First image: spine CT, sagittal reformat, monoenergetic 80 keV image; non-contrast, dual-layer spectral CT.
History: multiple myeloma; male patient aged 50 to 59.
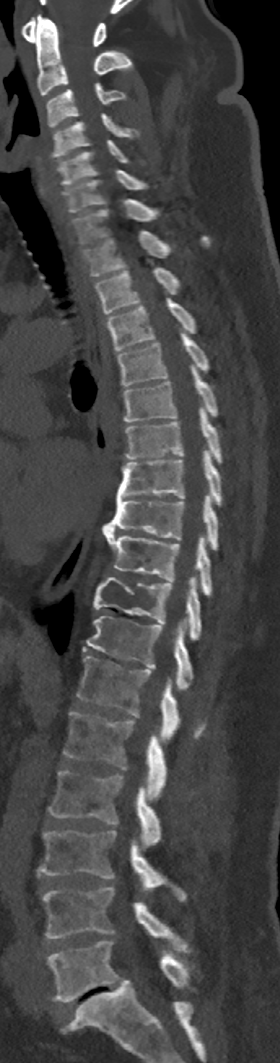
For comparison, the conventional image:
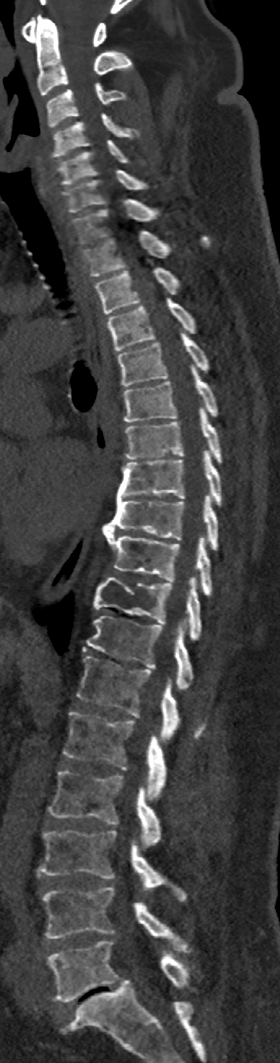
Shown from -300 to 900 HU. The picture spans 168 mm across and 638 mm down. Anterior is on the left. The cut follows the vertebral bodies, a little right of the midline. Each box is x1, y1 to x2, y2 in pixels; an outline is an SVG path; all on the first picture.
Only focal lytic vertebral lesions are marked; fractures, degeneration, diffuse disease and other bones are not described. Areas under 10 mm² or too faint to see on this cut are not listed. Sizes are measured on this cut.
The image shows C1 to L5.
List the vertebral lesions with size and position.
9 mm lytic lesion, at x1=68 y1=164 x2=75 y2=177. 8 mm lytic lesion, at x1=119 y1=334 x2=130 y2=343. 9 mm lytic lesion, at x1=136 y1=406 x2=147 y2=416. Lytic lesion, 4 mm, at x1=141 y1=464 x2=147 y2=469. 10 mm lytic lesion, at x1=130 y1=542 x2=142 y2=553. Lytic lesion, 6 mm, at x1=133 y1=561 x2=141 y2=568. Lytic lesion, 33 mm, outline M111 581L122 587L128 594L135 593L129 584L144 589L147 594L155 600L153 606L149 610H146L139 606L123 608L117 604L107 603L101 595L103 589Z. 13 mm lytic lesion, at x1=88 y1=666 x2=103 y2=686. Lytic lesion, 6 mm, at x1=114 y1=676 x2=124 y2=679. Lytic lesion, 5 mm, at x1=75 y1=745 x2=83 y2=751. 6 mm lytic lesion, at x1=80 y1=728 x2=88 y2=736. Lytic lesion, 12 mm, at x1=63 y1=776 x2=80 y2=791. Lytic lesion, 7 mm, at x1=88 y1=804 x2=98 y2=808. Lytic lesion, 10 mm, at x1=55 y1=840 x2=70 y2=851. 12 mm lytic lesion, at x1=50 y1=899 x2=65 y2=915.
Summary: 15 lytic lesions. Largest: 33 mm.